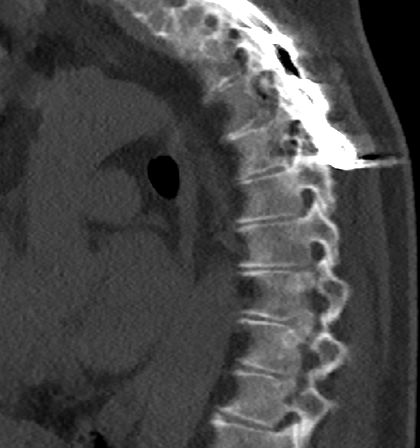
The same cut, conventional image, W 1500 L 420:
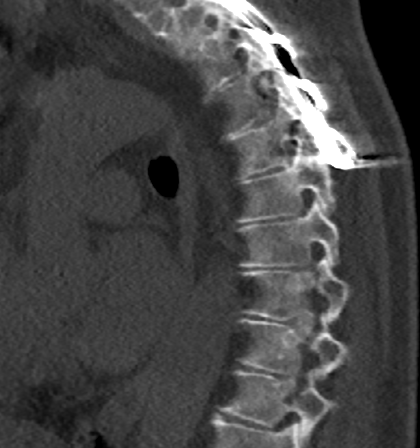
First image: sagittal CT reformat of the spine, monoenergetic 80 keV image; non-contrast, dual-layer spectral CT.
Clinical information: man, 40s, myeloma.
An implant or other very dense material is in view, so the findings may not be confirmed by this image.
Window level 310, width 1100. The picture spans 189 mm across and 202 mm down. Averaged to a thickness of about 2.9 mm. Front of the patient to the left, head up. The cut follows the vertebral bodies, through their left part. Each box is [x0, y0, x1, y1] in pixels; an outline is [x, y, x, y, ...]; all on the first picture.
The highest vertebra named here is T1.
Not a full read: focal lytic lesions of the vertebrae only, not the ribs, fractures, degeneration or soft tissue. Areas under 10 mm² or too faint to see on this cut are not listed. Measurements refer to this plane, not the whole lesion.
The image shows T1 to T11.
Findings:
No lytic lesion was outlined on this cut.